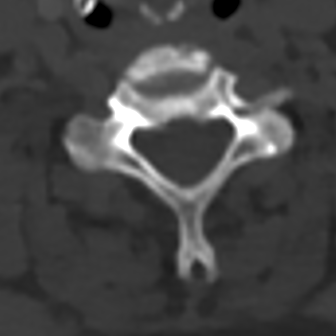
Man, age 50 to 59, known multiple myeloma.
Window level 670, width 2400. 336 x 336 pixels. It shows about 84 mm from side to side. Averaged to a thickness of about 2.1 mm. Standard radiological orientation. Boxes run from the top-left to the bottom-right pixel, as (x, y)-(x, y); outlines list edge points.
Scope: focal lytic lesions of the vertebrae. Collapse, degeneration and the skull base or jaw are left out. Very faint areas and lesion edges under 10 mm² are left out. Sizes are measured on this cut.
Axial CT slice, enlarged on the vertebra, virtual monoenergetic reconstruction at 40 keV; non-contrast, dual-layer spectral CT.
Region: cervical spine.
The slice cuts parts of C5 and C6.
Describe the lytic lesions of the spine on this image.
No lytic lesion is recorded on this cut.